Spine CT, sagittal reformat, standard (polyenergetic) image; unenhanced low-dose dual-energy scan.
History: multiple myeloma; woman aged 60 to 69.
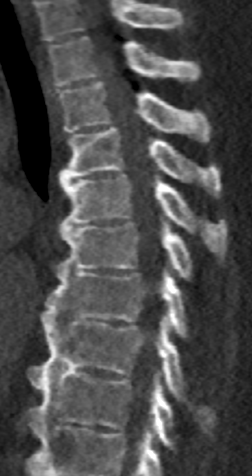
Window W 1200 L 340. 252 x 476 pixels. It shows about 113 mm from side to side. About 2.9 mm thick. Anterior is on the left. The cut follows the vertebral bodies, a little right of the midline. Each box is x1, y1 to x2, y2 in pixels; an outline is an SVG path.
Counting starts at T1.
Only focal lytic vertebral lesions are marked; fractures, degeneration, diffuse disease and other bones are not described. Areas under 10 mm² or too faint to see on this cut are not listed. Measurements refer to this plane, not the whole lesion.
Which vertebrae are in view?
Levels shown: T1 to T10.
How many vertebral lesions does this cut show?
Five osteolytic lesions.
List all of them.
- 4 mm osteolytic lesion, at x1=103 y1=140 x2=111 y2=149.
- 20 mm osteolytic lesion, outline M69 288L71 289L70 294L74 298L73 306L75 310L72 319L68 322L63 332H60L57 327L56 318L61 311L68 307L62 301Z; about 120 HU inside.
- 6 mm osteolytic lesion, at x1=68 y1=341 x2=74 y2=352.
- 7 mm osteolytic lesion, at x1=47 y1=408 x2=59 y2=422.
- 14 mm osteolytic lesion, at x1=49 y1=432 x2=74 y2=461; about 40 HU inside.